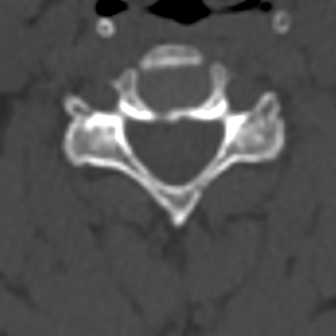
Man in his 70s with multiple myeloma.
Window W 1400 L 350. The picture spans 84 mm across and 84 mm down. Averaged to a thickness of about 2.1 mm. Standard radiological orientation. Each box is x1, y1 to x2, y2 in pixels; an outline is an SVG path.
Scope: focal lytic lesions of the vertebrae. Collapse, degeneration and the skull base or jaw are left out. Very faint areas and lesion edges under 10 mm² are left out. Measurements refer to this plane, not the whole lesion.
Axial CT of the spine, zoomed in, conventional reconstruction; non-contrast, dual-layer spectral CT.
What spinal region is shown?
Cervical spine.
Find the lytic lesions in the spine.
No lytic lesion is recorded on this cut.